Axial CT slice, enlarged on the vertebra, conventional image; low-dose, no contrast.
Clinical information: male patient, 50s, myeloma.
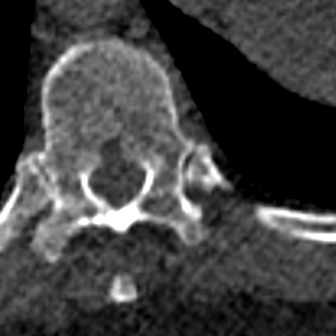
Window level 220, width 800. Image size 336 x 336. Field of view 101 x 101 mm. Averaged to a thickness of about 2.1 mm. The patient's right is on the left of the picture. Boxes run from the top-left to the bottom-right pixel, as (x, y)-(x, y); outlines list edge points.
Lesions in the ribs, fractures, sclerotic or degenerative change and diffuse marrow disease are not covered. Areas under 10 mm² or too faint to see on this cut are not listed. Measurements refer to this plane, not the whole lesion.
The slice lies in the thoracic spine.
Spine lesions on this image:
Osteolytic lesion, 7 x 6 mm, at (101, 139)-(119, 158).
In all, one osteolytic lesion on this image.